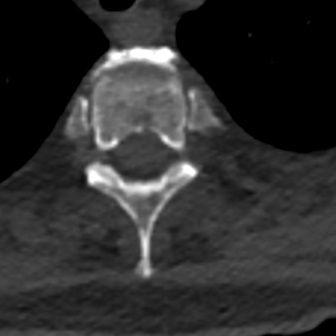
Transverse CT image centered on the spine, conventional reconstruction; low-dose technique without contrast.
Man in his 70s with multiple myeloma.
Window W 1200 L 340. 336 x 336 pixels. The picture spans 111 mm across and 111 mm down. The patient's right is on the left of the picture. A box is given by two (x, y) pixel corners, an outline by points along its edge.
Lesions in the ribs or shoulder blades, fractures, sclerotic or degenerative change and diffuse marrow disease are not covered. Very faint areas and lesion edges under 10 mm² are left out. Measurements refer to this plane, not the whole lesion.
The slice lies in the thoracic spine.
Levels in the slice: T2 and T3.
The vertebra's cross-section is at (88, 79)-(198, 276).
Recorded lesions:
9 mm focal lytic lesion, at (132, 109)-(152, 131).
Total: one focal lytic lesion.